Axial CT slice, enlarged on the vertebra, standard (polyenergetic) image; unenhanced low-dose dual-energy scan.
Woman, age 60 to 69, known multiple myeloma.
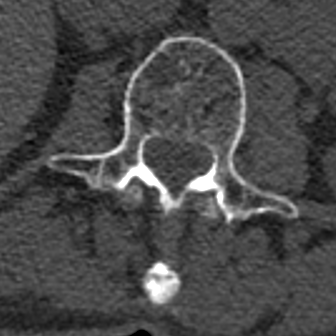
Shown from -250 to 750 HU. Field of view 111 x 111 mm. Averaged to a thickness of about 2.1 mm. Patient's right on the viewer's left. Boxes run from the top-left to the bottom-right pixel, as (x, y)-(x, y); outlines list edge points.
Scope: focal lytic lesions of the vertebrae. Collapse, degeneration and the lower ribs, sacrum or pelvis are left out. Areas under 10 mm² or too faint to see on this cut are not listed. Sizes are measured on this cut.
The slice lies in the lumbar spine.
The vertebra's cross-section is at (47, 35)-(297, 220).
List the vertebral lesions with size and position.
6 x 3 mm osteolytic lesion, seen as 2 separate areas, of which the first was measured, (135, 110)-(151, 124) and (136, 101)-(151, 109). Osteolytic lesion, 13 x 11 mm, at (145, 53)-(183, 87); mean about -10 HU. 8 x 4 mm osteolytic lesion, at (203, 57)-(222, 74).
In all, three osteolytic lesions on this image. The largest measures 13 x 11 mm.